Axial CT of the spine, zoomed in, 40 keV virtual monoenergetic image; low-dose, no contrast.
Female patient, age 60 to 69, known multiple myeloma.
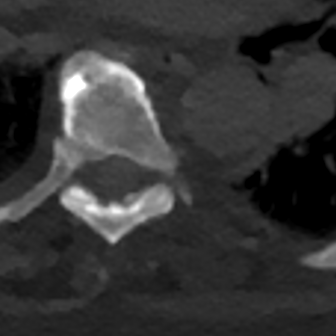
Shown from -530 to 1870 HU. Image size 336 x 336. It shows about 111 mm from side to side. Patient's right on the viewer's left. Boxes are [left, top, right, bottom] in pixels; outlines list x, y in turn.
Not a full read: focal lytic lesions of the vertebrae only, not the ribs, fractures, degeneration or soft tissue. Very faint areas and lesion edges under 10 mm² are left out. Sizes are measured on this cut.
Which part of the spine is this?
The slice lies in the thoracic spine.
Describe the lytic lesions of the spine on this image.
No lytic lesion is recorded on this cut.